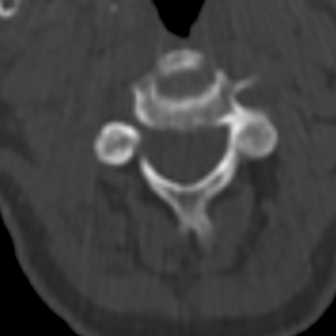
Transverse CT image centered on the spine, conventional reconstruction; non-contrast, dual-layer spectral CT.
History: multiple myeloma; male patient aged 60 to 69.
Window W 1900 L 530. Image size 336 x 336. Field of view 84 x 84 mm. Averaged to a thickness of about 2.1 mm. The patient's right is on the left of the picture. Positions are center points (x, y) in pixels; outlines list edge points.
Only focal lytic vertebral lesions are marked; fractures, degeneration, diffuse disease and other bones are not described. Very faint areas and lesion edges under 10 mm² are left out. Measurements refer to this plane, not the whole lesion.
Cervical spine.
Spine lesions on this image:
No focal lytic lesion is marked on this image.